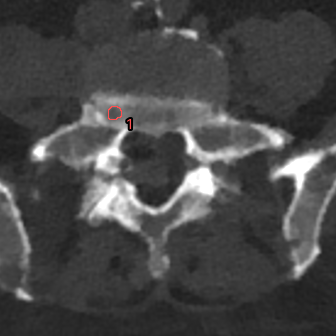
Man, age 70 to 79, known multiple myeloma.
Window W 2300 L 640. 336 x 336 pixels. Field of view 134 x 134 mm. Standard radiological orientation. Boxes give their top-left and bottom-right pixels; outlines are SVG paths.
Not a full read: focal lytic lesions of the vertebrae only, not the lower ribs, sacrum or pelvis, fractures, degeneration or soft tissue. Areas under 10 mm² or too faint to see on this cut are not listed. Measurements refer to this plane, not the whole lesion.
Axial CT of the spine, zoomed in, virtual monoenergetic reconstruction at 40 keV; low-dose technique without contrast.
The slice lies in the lumbar spine.
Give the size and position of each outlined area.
1. 5 x 5 mm focal osteolytic lesion, at x1=109 y1=107 x2=120 y2=118.